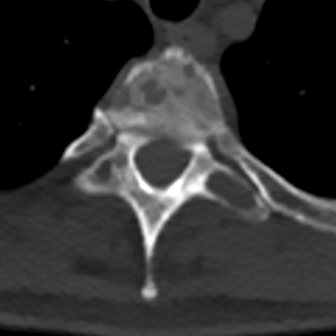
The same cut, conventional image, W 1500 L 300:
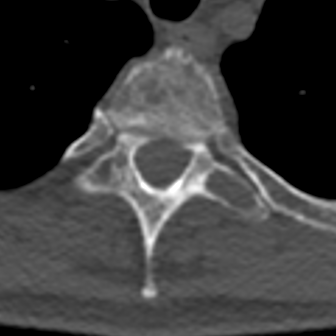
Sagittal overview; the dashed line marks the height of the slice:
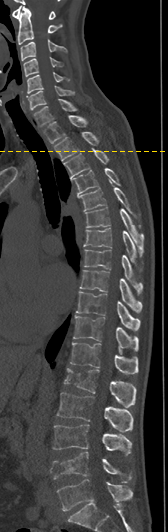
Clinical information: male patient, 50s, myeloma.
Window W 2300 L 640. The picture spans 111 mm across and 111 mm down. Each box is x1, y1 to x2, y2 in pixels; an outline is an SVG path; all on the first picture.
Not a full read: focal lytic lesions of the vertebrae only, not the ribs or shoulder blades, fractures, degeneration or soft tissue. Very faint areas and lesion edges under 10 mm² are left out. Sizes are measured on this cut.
Top picture: axial CT slice, enlarged on the vertebra, 40 keV virtual monoenergetic image; low-dose, no contrast.
Levels in the slice: T2 and T3.
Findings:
6 x 4 mm osteolytic lesion, at x1=116 y1=93 x2=129 y2=108. 8 x 6 mm osteolytic lesion, at x1=141 y1=82 x2=165 y2=103. 4 x 3 mm osteolytic lesion, at x1=183 y1=65 x2=193 y2=75. 5 x 4 mm osteolytic lesion, at x1=97 y1=163 x2=109 y2=176. Osteolytic lesion, 17 x 7 mm, outline M219 171L249 192L252 198L250 207L232 204L207 185L209 177Z.
In all, five osteolytic lesions on this image. Largest: 17 x 7 mm.